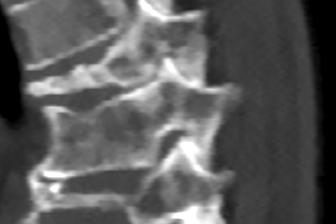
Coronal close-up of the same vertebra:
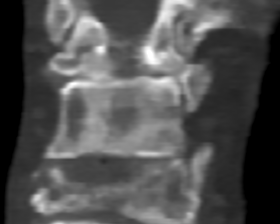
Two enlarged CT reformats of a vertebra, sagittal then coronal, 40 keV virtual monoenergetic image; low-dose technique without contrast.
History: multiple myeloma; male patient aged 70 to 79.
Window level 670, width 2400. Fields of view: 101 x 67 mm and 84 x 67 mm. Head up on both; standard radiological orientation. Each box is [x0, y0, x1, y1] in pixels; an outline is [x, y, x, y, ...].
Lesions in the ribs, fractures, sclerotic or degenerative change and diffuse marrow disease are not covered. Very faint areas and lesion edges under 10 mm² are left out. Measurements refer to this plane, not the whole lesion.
The pictures show the thoracic spine.
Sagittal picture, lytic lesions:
[{"label": "lytic lesion", "size": "9 mm", "location": "[63, 125, 88, 145]"},
{"label": "lytic lesion", "size": "16 mm", "location": "[99, 104, 150, 150]"},
{"label": "lytic lesion", "size": "12 mm", "location": "outline [157, 180, 163, 182, 160, 197, 167, 204, 178, 205, 159, 215, 142, 213, 138, 204, 151, 184]"}]
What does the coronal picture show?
[{"label": "lytic lesion", "size": "12 mm", "location": "[67, 95, 82, 135]"},
{"label": "lytic lesion", "size": "7 mm", "location": "[44, 178, 62, 199]"},
{"label": "lytic lesion", "size": "8 mm", "location": "[165, 177, 186, 203]"}]
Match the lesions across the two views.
The lesion at [99, 104, 150, 150] (sagittal) is the one at [67, 95, 82, 135] (coronal).
Sagittal [138, 180, 178, 215] matches coronal [44, 178, 62, 199].